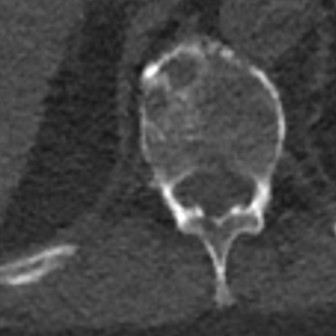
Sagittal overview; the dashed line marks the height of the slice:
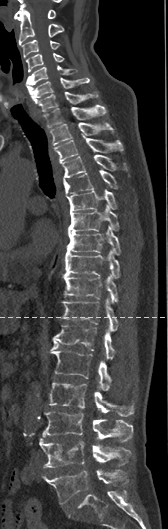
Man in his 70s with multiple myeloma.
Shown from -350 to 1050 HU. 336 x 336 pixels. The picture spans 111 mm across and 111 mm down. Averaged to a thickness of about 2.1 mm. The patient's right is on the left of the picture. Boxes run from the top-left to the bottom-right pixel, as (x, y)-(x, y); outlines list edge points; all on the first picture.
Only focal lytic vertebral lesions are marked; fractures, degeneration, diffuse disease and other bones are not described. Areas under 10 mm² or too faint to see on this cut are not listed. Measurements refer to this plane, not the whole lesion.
First image: axial CT slice, enlarged on the vertebra, conventional reconstruction; non-contrast, dual-layer spectral CT.
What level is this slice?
The slice passes through T11.
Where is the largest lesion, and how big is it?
11 x 8 mm lytic lesion, outline (173, 60) (194, 63) (192, 69) (194, 76) (190, 82) (179, 85) (164, 70) (163, 67); about 30 HU inside.
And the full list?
9 x 7 mm lytic lesion, outline (156, 89) (162, 90) (168, 105) (149, 114) (145, 101) (149, 93); about 40 HU inside.
11 x 8 mm lytic lesion, outline (173, 60) (194, 63) (192, 69) (194, 76) (190, 82) (179, 85) (164, 70) (163, 67); about 30 HU inside.